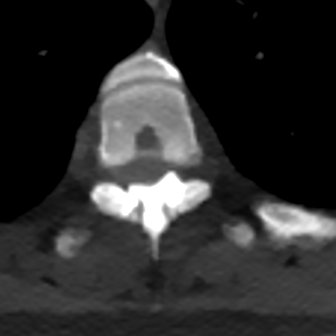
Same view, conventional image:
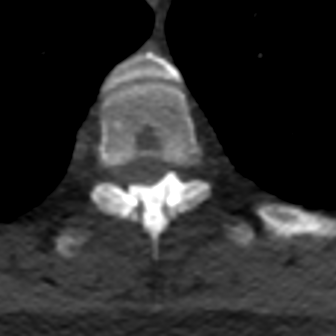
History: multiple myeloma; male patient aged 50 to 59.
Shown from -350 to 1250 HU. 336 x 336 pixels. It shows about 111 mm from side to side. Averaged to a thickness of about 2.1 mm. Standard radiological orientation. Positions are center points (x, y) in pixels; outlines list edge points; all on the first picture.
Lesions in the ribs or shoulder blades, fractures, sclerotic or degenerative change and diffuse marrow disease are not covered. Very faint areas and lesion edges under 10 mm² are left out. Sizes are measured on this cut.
Top picture: axial CT of the spine, zoomed in, virtual monoenergetic reconstruction at 40 keV; low-dose technique without contrast.
The slice lies in the thoracic spine.
The slice cuts parts of T2, T3 and T4.
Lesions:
[{"label": "osteolytic lesion", "size": "0.9 x 0.7 cm", "location": "center (146, 137)"}]